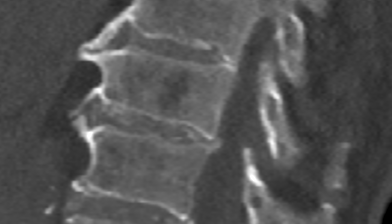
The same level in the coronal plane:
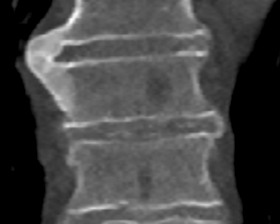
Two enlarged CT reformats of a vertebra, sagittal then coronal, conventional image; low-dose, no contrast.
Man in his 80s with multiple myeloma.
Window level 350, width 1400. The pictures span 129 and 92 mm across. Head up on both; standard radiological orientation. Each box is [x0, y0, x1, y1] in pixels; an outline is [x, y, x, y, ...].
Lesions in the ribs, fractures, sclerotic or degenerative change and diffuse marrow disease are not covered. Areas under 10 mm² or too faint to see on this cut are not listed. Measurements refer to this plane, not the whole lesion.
Thoracic spine.
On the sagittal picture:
[{"label": "focal lytic lesion", "size": "15 x 9 mm", "location": "[158, 72, 189, 109]", "density": "attenuation near 40 HU"}]
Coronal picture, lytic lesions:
[{"label": "focal lytic lesion", "size": "13 x 9 mm", "location": "[146, 67, 172, 104]", "density": "attenuation near 40 HU"}]
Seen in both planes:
Sagittal [158, 72, 189, 109] matches coronal [146, 67, 172, 104]; AP 10 mm, transverse 9 mm, craniocaudal 12 mm.